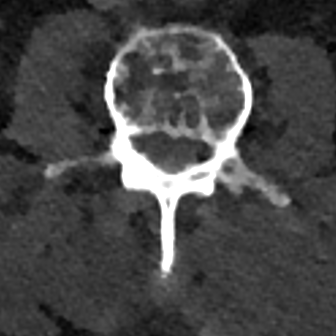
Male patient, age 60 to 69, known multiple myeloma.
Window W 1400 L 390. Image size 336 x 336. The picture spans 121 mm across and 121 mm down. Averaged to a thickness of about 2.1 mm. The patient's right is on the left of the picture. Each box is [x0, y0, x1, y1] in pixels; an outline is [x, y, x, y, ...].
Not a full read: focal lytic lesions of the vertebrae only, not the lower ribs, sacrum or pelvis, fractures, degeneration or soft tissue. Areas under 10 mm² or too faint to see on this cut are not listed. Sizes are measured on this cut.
Transverse CT image centered on the spine, monoenergetic 40 keV image; non-contrast, dual-layer spectral CT.
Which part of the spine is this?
Region: lumbar spine.
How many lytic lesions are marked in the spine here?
One lytic lesion.
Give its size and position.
- Lytic lesion, 36 by 25 mm, seen as 3 separate areas, of which the first was measured, outline [127, 53, 138, 53, 146, 60, 155, 55, 167, 55, 171, 59, 167, 68, 156, 63, 150, 69, 152, 74, 187, 70, 190, 86, 184, 92, 174, 91, 171, 96, 175, 99, 181, 96, 196, 98, 198, 121, 195, 127, 186, 124, 183, 111, 175, 125, 170, 124, 165, 112, 158, 118, 153, 103, 163, 93, 154, 87, 139, 91, 141, 111, 136, 117, 129, 115, 126, 102, 115, 101, 115, 87, 129, 75, 129, 67, 123, 60], outline [216, 53, 225, 53, 228, 56, 226, 70, 236, 72, 242, 81, 237, 86, 242, 92, 242, 107, 232, 122, 220, 127, 211, 127, 206, 112, 214, 109, 220, 101, 216, 95, 205, 96, 200, 92, 197, 83, 207, 78] and [173, 34, 201, 61].